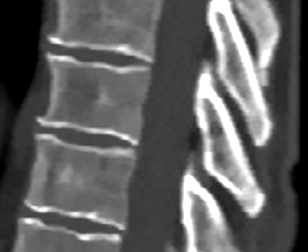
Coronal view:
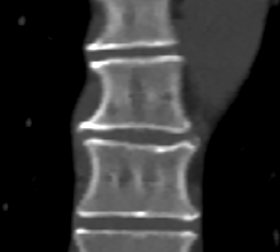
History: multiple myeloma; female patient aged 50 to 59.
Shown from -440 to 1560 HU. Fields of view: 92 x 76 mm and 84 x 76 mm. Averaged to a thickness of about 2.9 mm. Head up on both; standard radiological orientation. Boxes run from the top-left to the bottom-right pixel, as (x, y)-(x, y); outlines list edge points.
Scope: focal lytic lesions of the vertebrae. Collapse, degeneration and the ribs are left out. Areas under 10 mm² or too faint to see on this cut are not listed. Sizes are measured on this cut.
Two enlarged CT reformats of a vertebra, sagittal then coronal, 40 keV virtual monoenergetic image; low-dose technique without contrast.
The pictures show the thoracic spine.
Centered on T9. Neighbors in view: T7, T8, T10 and T11.
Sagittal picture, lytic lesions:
7 x 4 mm lytic lesion, at (80, 12)-(101, 26). Lytic lesion, 11 x 10 mm, outline (70, 77) (98, 83) (98, 96) (82, 110) (70, 108) (64, 94).
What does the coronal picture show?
Lytic lesion, 10 x 4 mm, outline (133, 76) (140, 82) (144, 96) (140, 108) (132, 106) (129, 96). 6 x 4 mm lytic lesion, seen as 2 separate areas, of which the first was measured, (119, 166)-(131, 187) and (145, 170)-(156, 183).
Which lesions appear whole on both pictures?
The lesion at (64, 77)-(98, 110) (sagittal) is the one at (129, 76)-(144, 108) (coronal): 10 mm front to back, 5 mm side to side, 10 mm tall.